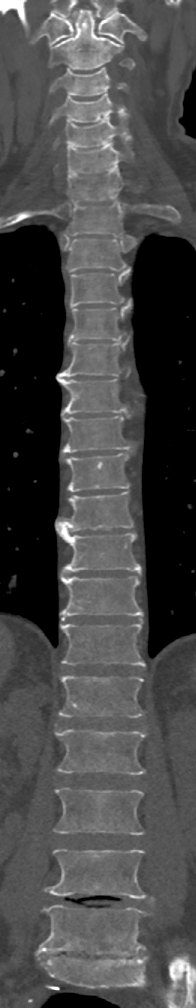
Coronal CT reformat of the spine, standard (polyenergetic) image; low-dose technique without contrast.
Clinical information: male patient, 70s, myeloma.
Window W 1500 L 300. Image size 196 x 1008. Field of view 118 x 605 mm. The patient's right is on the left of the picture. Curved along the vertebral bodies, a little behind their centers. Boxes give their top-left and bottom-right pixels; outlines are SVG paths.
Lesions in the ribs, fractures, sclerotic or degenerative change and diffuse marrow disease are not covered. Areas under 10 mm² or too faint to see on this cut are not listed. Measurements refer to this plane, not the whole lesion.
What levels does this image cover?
The image shows C1 to L5.
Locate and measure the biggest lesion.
Osteolytic lesion, 1.2 x 0.5 cm, at x1=75 y1=282 x2=84 y2=301; mean about 130 HU.
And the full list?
Osteolytic lesion, 0.7 x 0.6 cm, at x1=52 y1=51 x2=62 y2=61.
Osteolytic lesion, 1.2 x 0.5 cm, at x1=75 y1=282 x2=84 y2=301; mean about 130 HU.
Osteolytic lesion, 0.5 x 0.4 cm, at x1=77 y1=321 x2=83 y2=328.
Osteolytic lesion, 0.8 x 0.6 cm, at x1=103 y1=320 x2=113 y2=331.